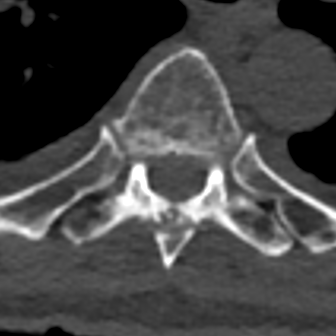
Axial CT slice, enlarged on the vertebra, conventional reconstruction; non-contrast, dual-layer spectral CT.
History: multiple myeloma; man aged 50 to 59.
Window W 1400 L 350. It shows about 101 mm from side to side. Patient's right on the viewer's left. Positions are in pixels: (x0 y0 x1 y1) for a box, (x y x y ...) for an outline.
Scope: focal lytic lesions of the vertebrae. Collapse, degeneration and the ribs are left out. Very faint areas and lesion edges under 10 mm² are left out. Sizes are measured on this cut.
Thoracic spine.
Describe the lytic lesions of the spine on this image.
- 2.4 x 0.8 cm focal osteolytic lesion, in 4 parts (size of the first), outline (180 60 193 63 209 82 210 89 216 93 219 112 216 116 215 131 211 130 211 112 198 107 201 95 194 88 179 88), outline (168 69 172 72 165 96 159 111 153 113 159 124 149 125 143 119 153 113 154 109 151 106 143 106 141 96 148 94 155 78), (163 98 191 116) and (170 123 187 138).